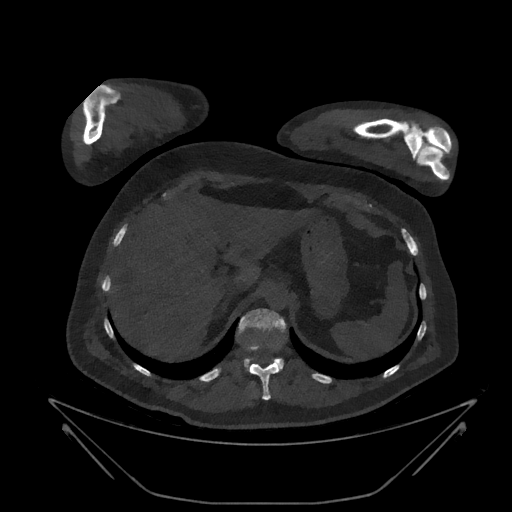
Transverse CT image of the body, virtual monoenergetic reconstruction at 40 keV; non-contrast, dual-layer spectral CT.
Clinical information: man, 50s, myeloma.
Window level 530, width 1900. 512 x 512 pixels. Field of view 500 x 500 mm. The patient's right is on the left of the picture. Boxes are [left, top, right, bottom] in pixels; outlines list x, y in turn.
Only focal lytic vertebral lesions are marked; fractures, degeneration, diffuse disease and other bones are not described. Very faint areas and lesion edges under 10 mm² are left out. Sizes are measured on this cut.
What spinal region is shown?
Thoracic and lumbar spine.
Levels in the slice: T12 and L1.
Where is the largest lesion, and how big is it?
No focal lytic lesion is marked on this image.